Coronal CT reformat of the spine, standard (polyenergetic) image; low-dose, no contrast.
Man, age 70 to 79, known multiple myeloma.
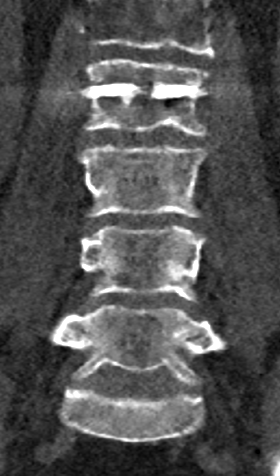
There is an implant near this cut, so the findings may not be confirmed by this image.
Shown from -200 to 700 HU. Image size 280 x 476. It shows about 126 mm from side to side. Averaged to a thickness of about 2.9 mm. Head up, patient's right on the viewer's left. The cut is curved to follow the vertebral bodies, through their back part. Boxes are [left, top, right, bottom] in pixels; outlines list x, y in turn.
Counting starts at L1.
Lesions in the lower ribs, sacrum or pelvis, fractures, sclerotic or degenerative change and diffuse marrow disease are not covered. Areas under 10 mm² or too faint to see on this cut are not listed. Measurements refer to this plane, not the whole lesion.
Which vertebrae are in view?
Levels shown: L1 to L5.
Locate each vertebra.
L1: [85, 0, 213, 56]; L2: [82, 59, 207, 135]; L3: [78, 146, 207, 216]; L4: [80, 226, 204, 299]; L5: [51, 305, 224, 382]
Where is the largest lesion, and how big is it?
No lytic lesion was outlined on this cut.